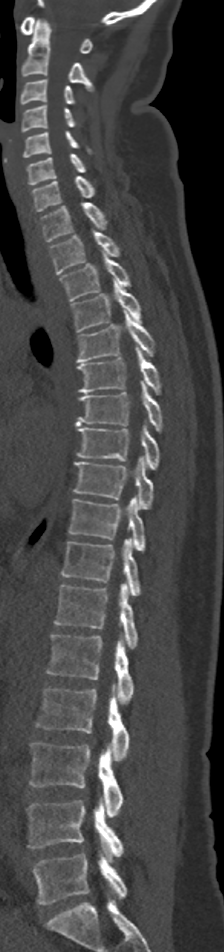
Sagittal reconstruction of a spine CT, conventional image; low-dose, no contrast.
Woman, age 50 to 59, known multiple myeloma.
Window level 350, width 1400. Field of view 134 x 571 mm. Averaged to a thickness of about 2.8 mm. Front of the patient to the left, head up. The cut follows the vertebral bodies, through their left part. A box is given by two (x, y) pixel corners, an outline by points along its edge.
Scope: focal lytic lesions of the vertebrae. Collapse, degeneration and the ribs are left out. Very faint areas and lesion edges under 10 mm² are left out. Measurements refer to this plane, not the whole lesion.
The image shows C1 to L5.
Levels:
C1: (20, 16)-(92, 52)
C2: (21, 20)-(92, 90)
C3: (20, 79)-(73, 104)
C4: (21, 106)-(74, 131)
C5: (23, 131)-(90, 157)
C6: (27, 154)-(85, 184)
C7: (32, 176)-(94, 210)
T1: (40, 202)-(106, 241)
T2: (49, 232)-(119, 274)
T3: (60, 257)-(130, 301)
T4: (70, 281)-(140, 331)
T5: (77, 311)-(154, 361)
T6: (78, 347)-(160, 394)
T7: (77, 382)-(161, 431)
T8: (78, 425)-(160, 469)
T9: (74, 458)-(153, 508)
T10: (69, 498)-(144, 550)
T11: (61, 538)-(140, 596)
T12: (53, 583)-(137, 649)
L1: (46, 635)-(134, 703)
L2: (37, 687)-(129, 760)
L3: (29, 743)-(123, 817)
L4: (26, 800)-(123, 861)
L5: (33, 854)-(126, 904)
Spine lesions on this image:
Focal osteolytic lesion, 0.5 x 0.3 cm, at (110, 373)-(115, 380).
Focal osteolytic lesion, 1.2 x 0.7 cm, at (69, 546)-(81, 564); about 60 HU inside.
Focal osteolytic lesion, 0.5 x 0.4 cm, at (66, 884)-(72, 891).